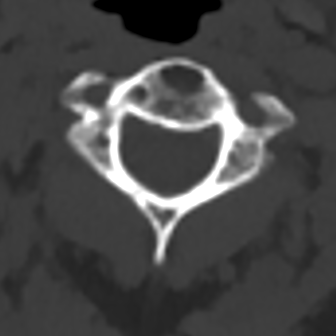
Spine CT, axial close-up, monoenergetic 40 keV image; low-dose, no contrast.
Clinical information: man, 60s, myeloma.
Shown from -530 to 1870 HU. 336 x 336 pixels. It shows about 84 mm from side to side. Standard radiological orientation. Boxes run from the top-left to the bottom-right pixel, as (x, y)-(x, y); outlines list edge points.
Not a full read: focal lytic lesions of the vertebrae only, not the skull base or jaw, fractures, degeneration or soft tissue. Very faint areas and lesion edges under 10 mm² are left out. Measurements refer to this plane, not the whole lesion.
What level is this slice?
Level: C2.
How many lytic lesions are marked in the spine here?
One focal lytic lesion.
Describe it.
- 1.1 x 0.7 cm focal lytic lesion, in 2 parts (size of the first), (161, 65)-(203, 95) and (157, 100)-(191, 115).